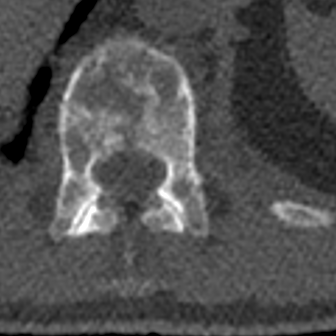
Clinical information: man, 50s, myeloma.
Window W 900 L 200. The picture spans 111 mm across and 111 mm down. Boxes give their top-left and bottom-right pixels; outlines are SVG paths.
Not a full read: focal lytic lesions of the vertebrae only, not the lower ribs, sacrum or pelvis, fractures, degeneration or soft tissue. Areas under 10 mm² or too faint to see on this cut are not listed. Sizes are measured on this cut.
Axial CT of the spine, zoomed in, monoenergetic 80 keV image; unenhanced low-dose dual-energy scan.
Thoracic and lumbar spine.
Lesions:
- 16 by 8 mm focal lytic lesion, outline M69 127H75L76 132L90 147V156L84 166V171L75 169L68 156L66 140Z.
- 25 by 17 mm focal lytic lesion, in 2 parts (size of the first), outline M107 61L113 64L118 72V88L121 91L129 89L146 97L139 122H134L131 114L116 110L111 100L105 105H95L91 108L75 100L74 93L83 70L86 68L87 76L94 81L102 76L100 70Z and outline M144 51L153 58L155 68L160 61L165 67H170L176 76L174 95L167 105L161 104V97L150 82L149 75L152 71L150 66L146 68V75H142L139 79L127 70V60Z.
- 6 by 5 mm focal lytic lesion, at x1=173 y1=179 x2=188 y2=197.